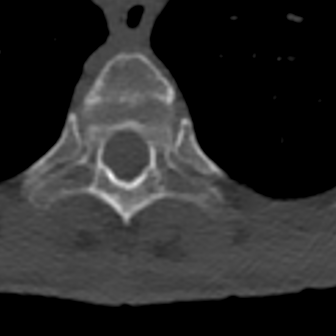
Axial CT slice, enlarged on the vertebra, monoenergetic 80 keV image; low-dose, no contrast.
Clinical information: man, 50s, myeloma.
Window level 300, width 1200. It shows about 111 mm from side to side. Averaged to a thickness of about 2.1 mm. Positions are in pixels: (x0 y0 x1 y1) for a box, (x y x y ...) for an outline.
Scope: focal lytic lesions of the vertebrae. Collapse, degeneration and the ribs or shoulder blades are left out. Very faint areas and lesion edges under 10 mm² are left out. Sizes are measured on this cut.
The slice lies in the thoracic spine.
Levels in the slice: T3 and T4.
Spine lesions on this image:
No focal lytic lesion is marked on this image.